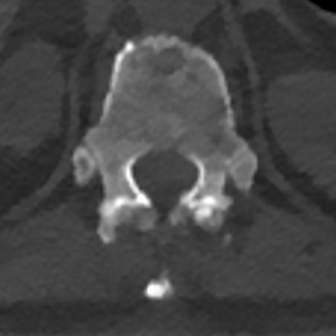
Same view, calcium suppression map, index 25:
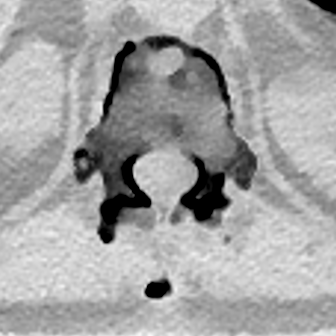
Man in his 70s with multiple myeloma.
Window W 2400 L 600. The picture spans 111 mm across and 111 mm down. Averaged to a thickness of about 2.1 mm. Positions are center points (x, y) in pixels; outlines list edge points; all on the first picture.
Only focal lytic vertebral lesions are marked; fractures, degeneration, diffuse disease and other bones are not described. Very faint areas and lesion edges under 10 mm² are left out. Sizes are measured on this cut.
First image: axial CT of the spine, zoomed in, monoenergetic 40 keV image; low-dose, no contrast.
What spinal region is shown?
The slice lies in the thoracic spine.
The slice cuts parts of T11 and T12.
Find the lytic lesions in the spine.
1.1 x 0.5 cm lytic lesion, at center (167, 64).